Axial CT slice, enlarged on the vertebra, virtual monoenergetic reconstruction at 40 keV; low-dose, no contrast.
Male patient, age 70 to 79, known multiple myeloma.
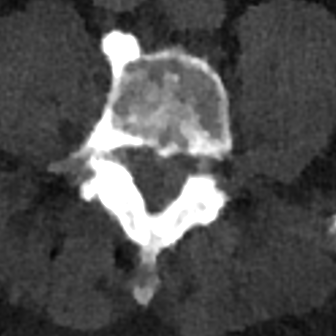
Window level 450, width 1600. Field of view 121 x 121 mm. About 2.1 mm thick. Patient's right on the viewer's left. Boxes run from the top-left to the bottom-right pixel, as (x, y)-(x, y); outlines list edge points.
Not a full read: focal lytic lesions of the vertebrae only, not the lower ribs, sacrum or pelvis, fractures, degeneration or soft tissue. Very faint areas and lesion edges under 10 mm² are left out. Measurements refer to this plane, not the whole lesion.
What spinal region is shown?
Region: lumbar spine.
This is L4.
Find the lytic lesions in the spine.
7 mm lytic lesion, at (113, 96)-(129, 116).
7 mm lytic lesion, at (148, 66)-(160, 83).
8 mm lytic lesion, at (159, 126)-(177, 146).